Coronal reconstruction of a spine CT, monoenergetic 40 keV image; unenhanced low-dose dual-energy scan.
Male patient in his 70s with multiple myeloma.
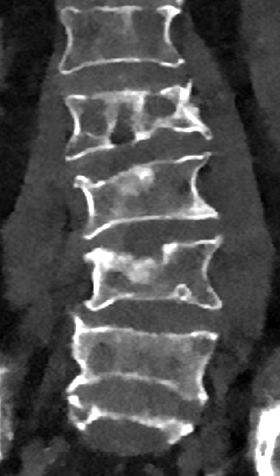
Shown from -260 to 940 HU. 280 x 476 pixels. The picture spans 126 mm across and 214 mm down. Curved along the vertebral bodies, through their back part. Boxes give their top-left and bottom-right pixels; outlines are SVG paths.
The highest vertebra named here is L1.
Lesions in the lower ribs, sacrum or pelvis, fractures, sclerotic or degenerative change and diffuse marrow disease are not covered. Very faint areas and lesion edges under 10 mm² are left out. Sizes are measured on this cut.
Levels shown: L1 to L5.
Spine lesions on this image:
1.2 x 0.8 cm focal osteolytic lesion, outline M89 22L97 25L94 27L98 29L93 36V39L77 40L72 34V31L77 30L79 25L82 27L86 26Z.
2.1 x 1.2 cm focal osteolytic lesion, outline M148 10H151L162 17V29L156 44L157 49L153 53L148 50L150 39L139 31L137 23L133 18L134 12Z.
1.6 x 1.2 cm focal osteolytic lesion, in 2 parts (size of the first), outline M90 100H100L104 104L103 107L97 111L104 117V123L106 125L104 131L100 134H95L81 128L79 120L83 111L82 105L88 103Z and x1=70 y1=136 x2=94 y2=153.
1.5 x 1.0 cm focal osteolytic lesion, in 2 parts (size of the first), outline M151 96H161L167 99L173 98L177 100L173 102L175 110L164 116L149 118L146 111V102L148 97Z and outline M119 115H124L127 119L132 121L128 125L131 128L133 135L130 141L121 145L113 143L110 138Z.
0.9 x 0.7 cm focal osteolytic lesion, at x1=99 y1=185 x2=114 y2=203.
1.9 x 1.6 cm focal osteolytic lesion, outline M188 161H191L193 164L191 166L184 165L180 169V173L188 180L187 195H179L170 185L166 183H157L155 181V172L159 169L157 167L158 164H184Z.
1.0 x 0.6 cm focal osteolytic lesion, at x1=105 y1=272 x2=125 y2=285.
2.5 x 1.5 cm focal osteolytic lesion, in 2 parts (size of the first), outline M200 244H203L201 252L203 259L199 263L197 270L199 277L195 280L192 287L182 282H175L172 279L160 277L165 275V268L167 266L176 262L180 251L196 248Z and x1=198 y1=280 x2=209 y2=303.
1.3 x 1.0 cm focal osteolytic lesion, outline M99 343H103L114 349V359L110 363L107 362L104 364L103 371L96 370L94 366L96 363L92 357V349Z.
0.6 x 0.5 cm focal osteolytic lesion, at x1=168 y1=358 x2=180 y2=368.
0.8 x 0.7 cm focal osteolytic lesion, at x1=194 y1=339 x2=210 y2=353.